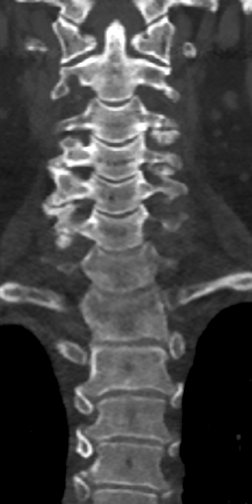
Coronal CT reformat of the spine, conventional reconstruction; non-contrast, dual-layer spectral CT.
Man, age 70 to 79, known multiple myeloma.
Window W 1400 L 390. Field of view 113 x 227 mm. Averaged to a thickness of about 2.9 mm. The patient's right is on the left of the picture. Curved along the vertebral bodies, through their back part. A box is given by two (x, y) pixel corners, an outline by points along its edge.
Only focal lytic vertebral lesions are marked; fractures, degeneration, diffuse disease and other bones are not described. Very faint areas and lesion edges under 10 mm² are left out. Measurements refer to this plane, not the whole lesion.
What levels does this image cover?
The image shows C1 to T5.
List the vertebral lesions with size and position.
No lytic lesion was outlined on this cut.